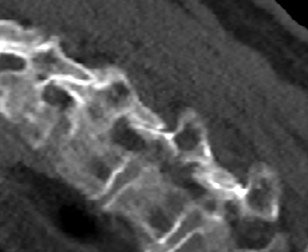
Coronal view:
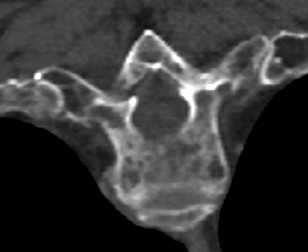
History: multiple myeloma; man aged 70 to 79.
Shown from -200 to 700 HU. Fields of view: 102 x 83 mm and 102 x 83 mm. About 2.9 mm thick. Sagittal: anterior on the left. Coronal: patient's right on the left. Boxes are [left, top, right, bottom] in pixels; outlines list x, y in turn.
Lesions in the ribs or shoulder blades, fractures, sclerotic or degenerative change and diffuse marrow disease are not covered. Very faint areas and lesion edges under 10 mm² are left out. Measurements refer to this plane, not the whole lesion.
Two enlarged CT reformats of a vertebra, sagittal then coronal, standard (polyenergetic) image; low-dose, no contrast.
Region: cervical and thoracic spine.
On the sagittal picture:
| Finding | Size | Location |
|---|---|---|
| osteolytic lesion | 7 by 5 mm | [92, 162, 108, 179] |
| osteolytic lesion | 14 by 8 mm | outline [169, 192, 179, 195, 182, 209, 169, 215, 170, 227, 167, 231, 160, 231, 148, 222, 147, 216, 157, 209, 160, 209, 164, 215, 169, 214, 171, 210, 166, 205, 168, 202, 166, 195] |
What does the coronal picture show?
| Label | Size on this cut | Position |
|---|---|---|
| osteolytic lesion | 7 by 3 mm | [177, 144, 199, 154] |
| osteolytic lesion | 6 by 5 mm | [209, 161, 223, 178] |
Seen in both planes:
Sagittal [92, 162, 108, 179] matches coronal [209, 161, 223, 178].